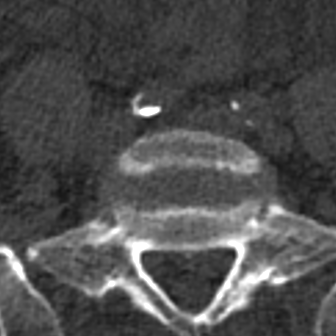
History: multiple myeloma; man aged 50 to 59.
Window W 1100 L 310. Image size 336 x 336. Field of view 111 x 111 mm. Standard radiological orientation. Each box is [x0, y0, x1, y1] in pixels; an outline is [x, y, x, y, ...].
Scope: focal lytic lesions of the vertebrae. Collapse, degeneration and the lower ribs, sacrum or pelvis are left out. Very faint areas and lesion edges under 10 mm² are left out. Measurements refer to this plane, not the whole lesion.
Spine CT, axial close-up, conventional reconstruction; non-contrast, dual-layer spectral CT.
Lumbar spine.
Vertebra: [117, 129, 259, 175].
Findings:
No focal lytic lesion is marked on this image.